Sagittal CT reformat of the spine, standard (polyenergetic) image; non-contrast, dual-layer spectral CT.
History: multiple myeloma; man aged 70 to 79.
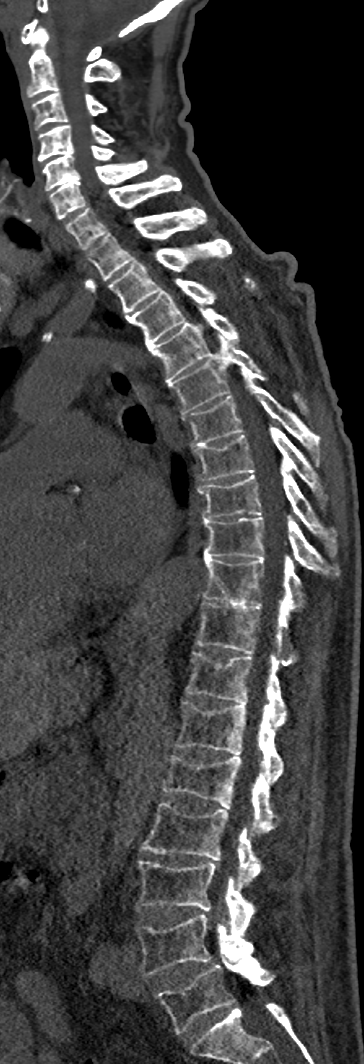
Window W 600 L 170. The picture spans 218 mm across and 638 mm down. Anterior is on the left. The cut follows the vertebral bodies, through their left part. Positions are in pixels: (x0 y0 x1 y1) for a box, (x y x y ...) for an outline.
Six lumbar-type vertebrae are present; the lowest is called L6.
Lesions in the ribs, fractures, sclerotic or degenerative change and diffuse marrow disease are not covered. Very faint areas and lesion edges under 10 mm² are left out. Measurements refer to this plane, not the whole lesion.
The image shows C1 to L6.
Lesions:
0.8 x 0.5 cm focal lytic lesion, at (38 101 50 111). Focal lytic lesion, 0.6 x 0.4 cm, seen as 2 separate areas, of which the first was measured, (54 193 63 200) and (64 189 70 196). Focal lytic lesion, 0.4 x 0.3 cm, at (89 213 94 218). 0.5 x 0.4 cm focal lytic lesion, at (98 248 105 255). 1.0 x 0.8 cm focal lytic lesion, at (141 309 155 323); about 60 HU inside. Focal lytic lesion, 1.2 x 0.6 cm, at (162 343 181 353); about 50 HU inside. 1.4 x 1.0 cm focal lytic lesion, at (210 492 232 508); about 30 HU inside. 0.9 x 0.4 cm focal lytic lesion, at (233 533 239 547). Focal lytic lesion, 1.6 x 1.0 cm, at (216 567 239 590); about 20 HU inside. Focal lytic lesion, 1.6 x 1.1 cm, at (208 624 230 642); about -10 HU inside. 1.3 x 1.0 cm focal lytic lesion, at (199 662 218 679); about 20 HU inside. 0.6 x 0.3 cm focal lytic lesion, at (171 782 181 787). 0.5 x 0.3 cm focal lytic lesion, at (208 769 214 774). 2.1 x 1.6 cm focal lytic lesion, at (145 869 174 898); about -10 HU inside. 0.8 x 0.6 cm focal lytic lesion, at (143 933 154 944). 1.0 x 0.5 cm focal lytic lesion, at (165 933 174 948). Focal lytic lesion, 1.8 x 1.0 cm, outline (172 995 177 995 180 998 182 1002 183 1012 191 1012 185 1020 178 1021 176 1019 173 1012 173 1008 168 1003 168 997); about 10 HU inside.
Total: 17 focal lytic lesions. The largest measures 2.1 x 1.6 cm.